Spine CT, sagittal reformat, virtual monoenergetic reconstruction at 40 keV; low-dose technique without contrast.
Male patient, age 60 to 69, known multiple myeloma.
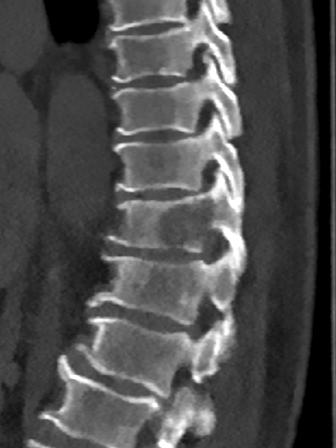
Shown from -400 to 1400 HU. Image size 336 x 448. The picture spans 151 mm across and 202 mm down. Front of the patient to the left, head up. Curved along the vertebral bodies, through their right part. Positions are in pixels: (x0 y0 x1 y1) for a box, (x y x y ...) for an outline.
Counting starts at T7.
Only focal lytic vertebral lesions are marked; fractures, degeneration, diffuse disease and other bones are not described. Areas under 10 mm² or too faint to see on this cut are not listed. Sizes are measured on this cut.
The image shows T7 to L2.
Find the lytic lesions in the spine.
- 20 x 17 mm lytic lesion, at (159 204 196 244).